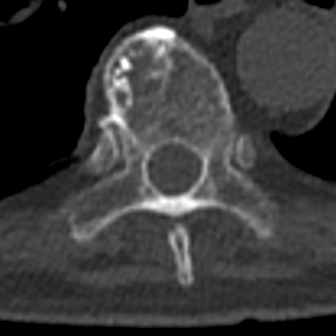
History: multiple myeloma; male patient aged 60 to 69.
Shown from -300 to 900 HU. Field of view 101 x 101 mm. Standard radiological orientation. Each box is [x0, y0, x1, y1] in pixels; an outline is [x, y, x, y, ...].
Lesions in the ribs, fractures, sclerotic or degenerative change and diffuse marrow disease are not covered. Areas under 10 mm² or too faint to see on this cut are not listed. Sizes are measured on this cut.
Transverse CT image centered on the spine, monoenergetic 80 keV image; non-contrast, dual-layer spectral CT.
Region: thoracic spine.
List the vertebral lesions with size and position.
[{"label": "osteolytic lesion", "size": "27 x 10 mm", "location": "in 3 parts (size of the first), outline [140, 41, 154, 54, 145, 77, 158, 82, 159, 85, 145, 96, 148, 117, 140, 130, 134, 130, 129, 125, 129, 114, 136, 98, 127, 73, 132, 67, 129, 59, 137, 59, 142, 54], outline [176, 51, 185, 53, 189, 61, 177, 99, 171, 101, 165, 96, 165, 90, 175, 69] and [162, 118, 180, 133]"}]